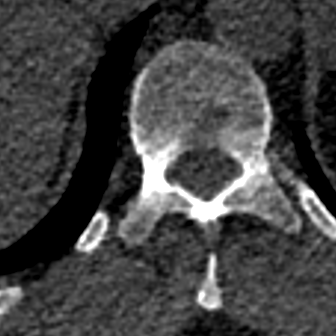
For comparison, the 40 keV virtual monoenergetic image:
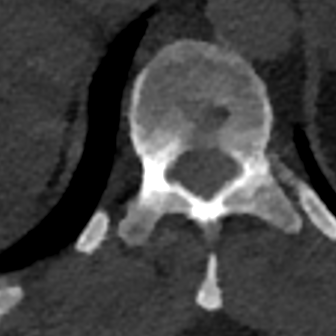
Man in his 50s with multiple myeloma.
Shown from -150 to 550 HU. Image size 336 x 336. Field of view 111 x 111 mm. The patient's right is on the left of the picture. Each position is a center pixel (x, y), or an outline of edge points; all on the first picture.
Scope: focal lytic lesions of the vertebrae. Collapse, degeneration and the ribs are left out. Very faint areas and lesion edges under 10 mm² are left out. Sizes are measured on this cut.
First image: transverse CT image centered on the spine, conventional reconstruction; low-dose technique without contrast.
The slice lies in the thoracic spine.
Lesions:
9 mm lytic lesion, outline (211, 105) (223, 107) (229, 113) (215, 127) (205, 123) (205, 111).